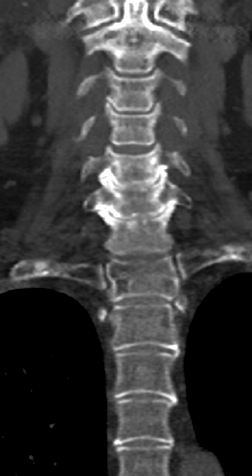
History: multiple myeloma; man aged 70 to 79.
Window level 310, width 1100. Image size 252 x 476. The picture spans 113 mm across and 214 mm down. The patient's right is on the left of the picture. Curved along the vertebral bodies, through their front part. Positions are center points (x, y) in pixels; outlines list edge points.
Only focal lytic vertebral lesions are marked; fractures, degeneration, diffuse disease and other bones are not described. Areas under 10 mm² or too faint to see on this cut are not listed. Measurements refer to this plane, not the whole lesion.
Coronal reconstruction of a spine CT, conventional image; low-dose, no contrast.
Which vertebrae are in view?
The image shows C1 to T5.
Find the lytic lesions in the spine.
Lytic lesion, 7 mm, at center (121, 285).
Lytic lesion, 7 mm, at center (165, 318).